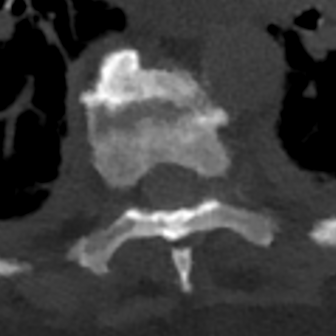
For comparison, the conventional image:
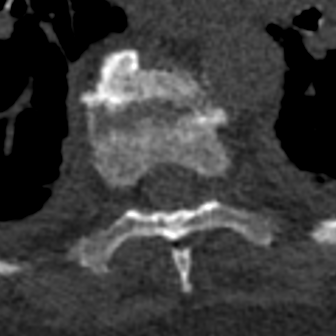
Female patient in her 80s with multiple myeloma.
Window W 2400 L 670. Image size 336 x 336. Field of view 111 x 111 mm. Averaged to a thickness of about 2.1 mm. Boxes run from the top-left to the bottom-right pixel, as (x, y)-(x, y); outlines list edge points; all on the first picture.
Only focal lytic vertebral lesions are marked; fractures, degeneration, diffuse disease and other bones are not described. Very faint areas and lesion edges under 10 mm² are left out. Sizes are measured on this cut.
Top picture: transverse CT image centered on the spine, virtual monoenergetic reconstruction at 40 keV; non-contrast, dual-layer spectral CT.
Thoracic spine.
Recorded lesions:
No focal lytic lesion is marked on this image.